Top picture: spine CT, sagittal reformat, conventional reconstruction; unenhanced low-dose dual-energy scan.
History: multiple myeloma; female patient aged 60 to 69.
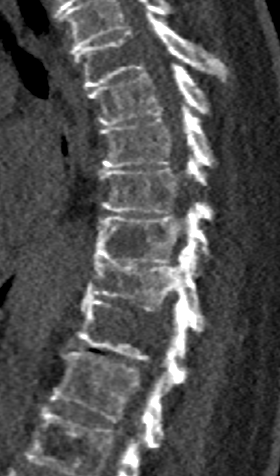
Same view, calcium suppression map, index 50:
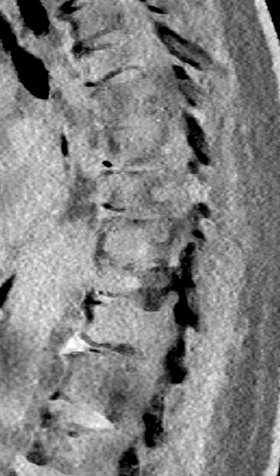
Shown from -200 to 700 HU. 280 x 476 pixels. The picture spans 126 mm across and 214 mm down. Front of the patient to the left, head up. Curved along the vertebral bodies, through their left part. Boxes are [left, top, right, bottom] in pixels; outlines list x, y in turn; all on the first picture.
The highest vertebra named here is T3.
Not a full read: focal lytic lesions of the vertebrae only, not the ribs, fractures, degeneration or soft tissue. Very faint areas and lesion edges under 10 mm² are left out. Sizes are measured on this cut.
Levels shown: T3 to L1.
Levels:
T3: [55, 0, 75, 14]
T4: [59, 0, 169, 52]
T5: [74, 13, 228, 85]
T6: [88, 66, 208, 124]
T7: [101, 106, 212, 166]
T8: [101, 157, 212, 218]
T9: [96, 211, 208, 267]
T10: [85, 252, 204, 330]
T11: [79, 297, 186, 390]
T12: [51, 352, 165, 448]
L1: [25, 408, 139, 475]
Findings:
Lytic lesion, 1.5 x 0.7 cm, outline [88, 6, 104, 21, 103, 24, 92, 24, 84, 17, 75, 17, 73, 15, 77, 13, 77, 10]. 2.7 x 1.2 cm lytic lesion, outline [129, 39, 136, 40, 136, 49, 140, 61, 138, 63, 115, 66, 93, 80, 90, 77, 92, 55, 97, 51, 119, 49]. Lytic lesion, 1.0 x 0.4 cm, at [103, 91, 115, 111]. 0.4 x 0.3 cm lytic lesion, at [133, 90, 140, 99]. Lytic lesion, 1.0 x 0.7 cm, at [150, 186, 169, 201]. 1.9 x 1.3 cm lytic lesion, seen as 2 separate areas, of which the first was measured, [107, 228, 149, 257] and [155, 224, 164, 234]. 1.1 x 0.9 cm lytic lesion, seen as 2 separate areas, of which the first was measured, [95, 270, 117, 290] and [122, 276, 141, 290]. Lytic lesion, 2.7 x 1.6 cm, outline [97, 308, 137, 316, 141, 321, 141, 347, 138, 348, 125, 342, 114, 344, 108, 340, 93, 339, 90, 332, 94, 328, 94, 311]. Partly visible lytic lesion, outline [51, 425, 61, 428, 69, 440, 81, 436, 86, 437, 89, 446, 87, 453, 99, 455, 95, 472, 77, 475, 75, 471, 83, 464, 81, 457, 62, 460, 44, 453, 46, 430].
Total: nine lytic lesions.